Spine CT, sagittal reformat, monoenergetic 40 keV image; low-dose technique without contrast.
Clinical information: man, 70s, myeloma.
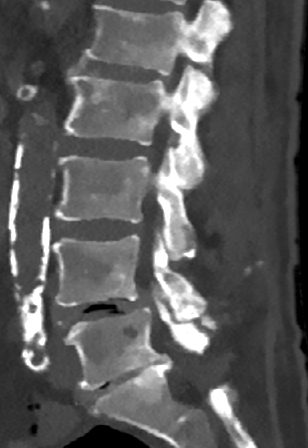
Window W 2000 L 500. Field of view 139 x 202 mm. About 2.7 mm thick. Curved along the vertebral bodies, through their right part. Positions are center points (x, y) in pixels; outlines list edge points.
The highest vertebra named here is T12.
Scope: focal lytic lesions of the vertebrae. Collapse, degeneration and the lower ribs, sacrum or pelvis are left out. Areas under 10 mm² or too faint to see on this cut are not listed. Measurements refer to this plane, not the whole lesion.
The image shows T12 to L5.
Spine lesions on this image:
- 6 x 4 mm osteolytic lesion, at center (129, 331).